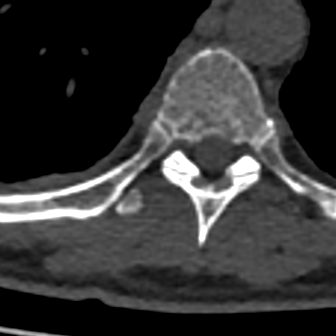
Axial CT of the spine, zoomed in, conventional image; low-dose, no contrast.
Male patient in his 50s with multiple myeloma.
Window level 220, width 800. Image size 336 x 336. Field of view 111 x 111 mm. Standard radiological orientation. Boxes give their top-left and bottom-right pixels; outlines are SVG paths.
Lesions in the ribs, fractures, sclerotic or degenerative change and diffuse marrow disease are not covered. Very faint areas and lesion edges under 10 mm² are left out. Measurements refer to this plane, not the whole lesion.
The slice lies in the thoracic spine.
The slice cuts parts of T6 and T7.
The vertebra's cross-section is at x1=158 y1=47 x2=269 y2=240.
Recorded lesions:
Focal lytic lesion, 0.5 x 0.3 cm, at x1=178 y1=122 x2=192 y2=132.
Total: one focal lytic lesion.